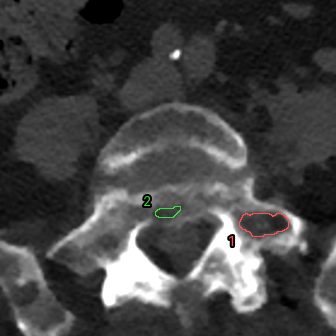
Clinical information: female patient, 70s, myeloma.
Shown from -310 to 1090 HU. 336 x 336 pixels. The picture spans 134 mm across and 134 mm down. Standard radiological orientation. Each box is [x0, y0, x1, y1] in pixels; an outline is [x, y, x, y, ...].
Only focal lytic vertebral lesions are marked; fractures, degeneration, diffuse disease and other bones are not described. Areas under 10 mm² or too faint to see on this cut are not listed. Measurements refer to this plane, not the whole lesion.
Spine CT, axial close-up, monoenergetic 40 keV image; low-dose technique without contrast.
The slice lies in the lumbar spine.
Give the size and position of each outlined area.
1. 19 x 9 mm focal osteolytic lesion, at [240, 214, 287, 235].
2. 10 x 4 mm focal osteolytic lesion, at [156, 207, 179, 216].